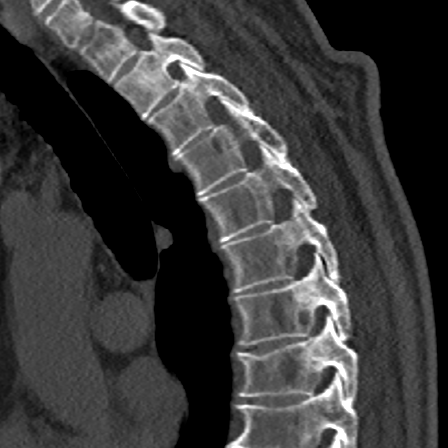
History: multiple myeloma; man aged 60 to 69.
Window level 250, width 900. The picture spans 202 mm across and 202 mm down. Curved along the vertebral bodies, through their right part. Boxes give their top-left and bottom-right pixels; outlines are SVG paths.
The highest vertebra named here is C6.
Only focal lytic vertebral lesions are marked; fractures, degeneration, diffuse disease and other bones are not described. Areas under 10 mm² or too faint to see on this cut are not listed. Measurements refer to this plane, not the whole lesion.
Spine CT, sagittal reformat, conventional reconstruction; non-contrast, dual-layer spectral CT.
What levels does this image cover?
Vertebrae in view: C6 to T9.
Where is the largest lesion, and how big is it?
Osteolytic lesion, 18 mm, outline M276 294L280 296L279 301L285 319L286 332L279 328L270 311L273 305L272 299Z.
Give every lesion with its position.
Osteolytic lesion, 16 mm, outline M100 28L111 30L113 36L105 38L102 45L94 51L93 58H91L86 53V50L92 46L99 36L103 35L99 30Z.
Osteolytic lesion, 5 mm, at x1=180 y1=117 x2=189 y2=126.
Osteolytic lesion, 8 mm, at x1=212 y1=138 x2=221 y2=152.
Osteolytic lesion, 9 mm, at x1=232 y1=209 x2=241 y2=227.
Osteolytic lesion, 5 mm, at x1=285 y1=257 x2=291 y2=266.
Osteolytic lesion, 18 mm, outline M276 294L280 296L279 301L285 319L286 332L279 328L270 311L273 305L272 299Z.
Osteolytic lesion, 7 mm, at x1=299 y1=310 x2=308 y2=325.
Osteolytic lesion, 15 mm, outline M293 352H298L292 353L291 355L300 367L293 382L287 383L278 367L286 357V353L291 354Z.